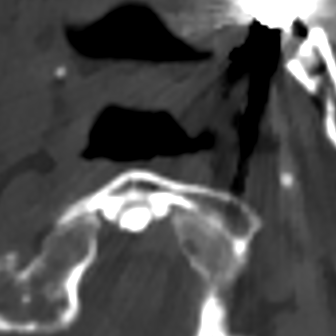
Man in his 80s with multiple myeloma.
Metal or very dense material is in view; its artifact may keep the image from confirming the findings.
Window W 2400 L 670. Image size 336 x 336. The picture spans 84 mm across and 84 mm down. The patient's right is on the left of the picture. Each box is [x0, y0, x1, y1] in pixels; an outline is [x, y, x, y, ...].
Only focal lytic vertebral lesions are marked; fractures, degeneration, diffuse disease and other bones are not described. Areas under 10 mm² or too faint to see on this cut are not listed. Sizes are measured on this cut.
Transverse CT image centered on the spine, 40 keV virtual monoenergetic image; low-dose, no contrast.
Levels in the slice: C1 and C2.
C1 lies at [62, 169, 260, 264].
Findings:
No lytic lesion is recorded on this cut.